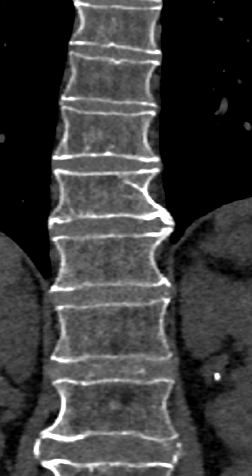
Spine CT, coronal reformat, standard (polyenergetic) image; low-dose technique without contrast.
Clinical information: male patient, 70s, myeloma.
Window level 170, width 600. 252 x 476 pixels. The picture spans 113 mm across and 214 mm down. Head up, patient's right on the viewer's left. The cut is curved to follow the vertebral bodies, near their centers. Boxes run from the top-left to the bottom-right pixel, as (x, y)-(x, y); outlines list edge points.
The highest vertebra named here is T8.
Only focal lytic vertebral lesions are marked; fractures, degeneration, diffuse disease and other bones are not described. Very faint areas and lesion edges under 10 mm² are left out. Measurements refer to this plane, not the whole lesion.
Vertebrae in view: T8 to L3.
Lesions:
| Label | Size on this cut | Position |
|---|---|---|
| focal osteolytic lesion | 9 mm | (68, 134)-(83, 152) |
| focal osteolytic lesion | 4 mm | (122, 397)-(131, 404) |